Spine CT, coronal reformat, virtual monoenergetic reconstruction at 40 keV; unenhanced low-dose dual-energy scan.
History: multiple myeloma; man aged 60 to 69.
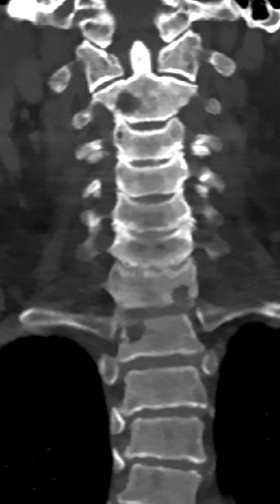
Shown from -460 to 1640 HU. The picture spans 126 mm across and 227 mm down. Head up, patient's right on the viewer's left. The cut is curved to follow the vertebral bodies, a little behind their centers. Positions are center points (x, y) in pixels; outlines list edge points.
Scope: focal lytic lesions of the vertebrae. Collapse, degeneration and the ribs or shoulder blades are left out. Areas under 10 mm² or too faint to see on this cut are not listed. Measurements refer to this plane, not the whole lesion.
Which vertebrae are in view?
Vertebrae in view: C1 to T4.
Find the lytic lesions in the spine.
Focal osteolytic lesion, 1.2 x 0.9 cm, at center (128, 102).
Focal osteolytic lesion, 1.1 x 0.8 cm, at center (180, 295).
Focal osteolytic lesion, 1.1 x 0.8 cm, at center (135, 332).
Focal osteolytic lesion, 0.7 x 0.3 cm, at center (156, 479).